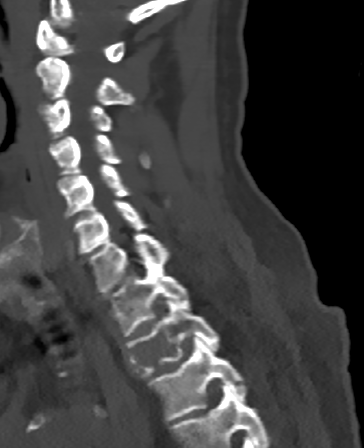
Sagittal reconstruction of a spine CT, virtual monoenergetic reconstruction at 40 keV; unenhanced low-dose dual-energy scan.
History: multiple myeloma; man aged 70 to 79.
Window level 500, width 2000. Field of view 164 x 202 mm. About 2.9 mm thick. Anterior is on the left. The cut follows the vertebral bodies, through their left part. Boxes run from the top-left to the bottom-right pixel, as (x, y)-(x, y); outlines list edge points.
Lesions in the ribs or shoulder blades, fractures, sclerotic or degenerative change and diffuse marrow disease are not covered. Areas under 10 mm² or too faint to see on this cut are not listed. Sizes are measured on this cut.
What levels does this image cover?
Vertebrae in view: C1 to T4.
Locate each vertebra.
C1: (37, 20)-(125, 61)
C2: (37, 58)-(133, 104)
C3: (41, 100)-(112, 134)
C4: (50, 136)-(149, 172)
C5: (58, 165)-(127, 213)
C6: (76, 202)-(144, 253)
C7: (91, 235)-(168, 291)
T1: (111, 264)-(190, 335)
T2: (128, 301)-(218, 375)
T3: (150, 338)-(246, 420)
T4: (171, 387)-(268, 447)
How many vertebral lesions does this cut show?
One focal lytic lesion.
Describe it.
Focal lytic lesion, 2.0 x 1.3 cm, at (133, 331)-(177, 362).